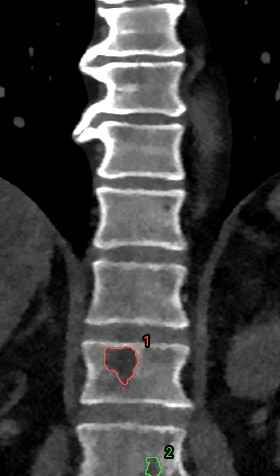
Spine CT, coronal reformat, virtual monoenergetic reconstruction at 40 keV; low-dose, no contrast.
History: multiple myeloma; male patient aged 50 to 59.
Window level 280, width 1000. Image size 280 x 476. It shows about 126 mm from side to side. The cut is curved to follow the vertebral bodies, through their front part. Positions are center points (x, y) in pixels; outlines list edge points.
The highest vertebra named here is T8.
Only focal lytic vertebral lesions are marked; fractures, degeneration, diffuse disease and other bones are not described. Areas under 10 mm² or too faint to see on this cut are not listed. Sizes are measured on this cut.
The image shows T8 to L2.
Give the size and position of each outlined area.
1. Osteolytic lesion, 18 x 14 mm, at center (121, 365).
2. Osteolytic lesion, partly visible, at center (153, 466).